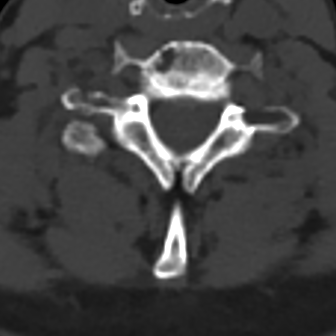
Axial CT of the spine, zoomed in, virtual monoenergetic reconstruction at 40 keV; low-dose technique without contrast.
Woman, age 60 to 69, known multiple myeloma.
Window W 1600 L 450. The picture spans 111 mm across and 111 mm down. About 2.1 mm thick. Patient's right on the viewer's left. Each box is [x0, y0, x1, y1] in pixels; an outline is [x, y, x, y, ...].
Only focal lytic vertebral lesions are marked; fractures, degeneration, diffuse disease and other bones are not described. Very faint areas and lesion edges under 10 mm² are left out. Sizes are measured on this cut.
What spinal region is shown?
The slice lies in the cervical and thoracic spine.
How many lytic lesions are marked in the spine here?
One lytic lesion.
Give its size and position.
Lytic lesion, 0.9 x 0.5 cm, at [156, 47, 177, 70].